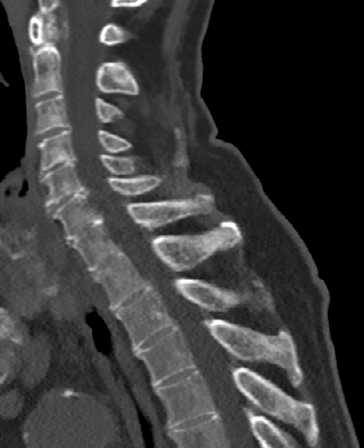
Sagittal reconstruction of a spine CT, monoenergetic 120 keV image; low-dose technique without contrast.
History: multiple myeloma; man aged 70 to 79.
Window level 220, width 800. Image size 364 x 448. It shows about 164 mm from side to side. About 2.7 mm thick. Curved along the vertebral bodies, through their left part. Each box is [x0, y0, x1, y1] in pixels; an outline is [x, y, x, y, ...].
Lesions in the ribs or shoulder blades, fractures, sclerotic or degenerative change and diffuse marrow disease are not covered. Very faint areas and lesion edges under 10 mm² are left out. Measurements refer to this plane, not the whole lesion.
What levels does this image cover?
Vertebrae in view: C1 to T5.
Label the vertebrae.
C1: [28, 16, 126, 45]
C2: [30, 23, 138, 96]
C3: [34, 95, 122, 132]
C4: [38, 131, 131, 169]
C5: [42, 155, 136, 206]
C6: [52, 175, 164, 240]
C7: [70, 194, 211, 270]
T1: [94, 222, 240, 308]
T2: [116, 279, 270, 349]
T3: [137, 319, 302, 385]
T4: [156, 368, 318, 439]
T5: [170, 411, 316, 447]
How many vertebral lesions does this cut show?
Three osteolytic lesions.
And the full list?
- Osteolytic lesion, 4 x 4 mm, at [53, 176, 61, 184].
- Osteolytic lesion, 5 x 2 mm, at [189, 396, 194, 406].
- Osteolytic lesion, partly visible, at [190, 432, 204, 447].